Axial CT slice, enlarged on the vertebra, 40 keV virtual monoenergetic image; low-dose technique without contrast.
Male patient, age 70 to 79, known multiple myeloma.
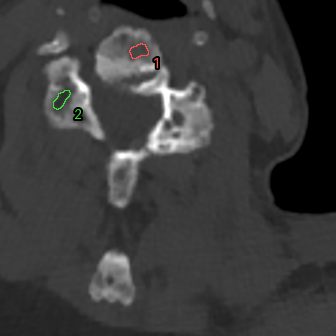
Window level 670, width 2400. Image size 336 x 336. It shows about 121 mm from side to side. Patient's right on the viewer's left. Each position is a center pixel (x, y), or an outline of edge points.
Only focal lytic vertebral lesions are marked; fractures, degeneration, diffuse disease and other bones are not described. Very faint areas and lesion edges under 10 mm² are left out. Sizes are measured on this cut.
Cervical spine.
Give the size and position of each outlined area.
1. Osteolytic lesion, 6 x 4 mm, at center (138, 50).
2. 8 x 3 mm osteolytic lesion, at center (61, 99).